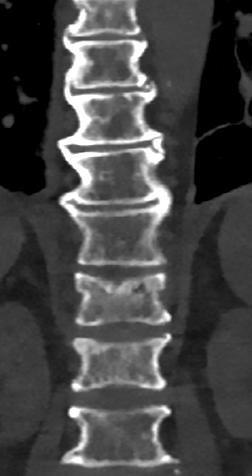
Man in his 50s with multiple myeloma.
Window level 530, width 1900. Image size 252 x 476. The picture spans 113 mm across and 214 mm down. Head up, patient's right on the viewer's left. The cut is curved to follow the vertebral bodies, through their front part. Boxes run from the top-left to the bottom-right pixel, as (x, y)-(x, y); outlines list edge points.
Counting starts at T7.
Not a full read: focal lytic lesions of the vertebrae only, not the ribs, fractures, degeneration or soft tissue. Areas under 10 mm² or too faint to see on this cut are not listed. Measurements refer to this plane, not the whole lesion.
Coronal reconstruction of a spine CT, monoenergetic 40 keV image; non-contrast, dual-layer spectral CT.
Levels shown: T7 to L2.
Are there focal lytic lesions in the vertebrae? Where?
22 mm focal lytic lesion, at (87, 46)-(130, 79). Focal lytic lesion, 15 mm, at (100, 109)-(132, 137). 26 mm focal lytic lesion, outline (127, 153) (134, 160) (131, 177) (136, 193) (132, 197) (114, 196) (109, 199) (99, 199) (96, 195) (92, 198) (89, 195) (97, 192) (93, 178) (96, 161) (107, 160) (108, 157). 27 mm focal lytic lesion, outline (114, 217) (130, 217) (138, 221) (145, 220) (146, 217) (149, 218) (132, 254) (120, 254) (111, 259) (104, 256) (104, 246) (98, 242) (103, 237) (95, 226) (100, 220) (109, 220). 11 mm focal lytic lesion, seen as 2 separate areas, of which the first was measured, (132, 295)-(151, 315) and (134, 284)-(145, 290). 6 mm focal lytic lesion, at (129, 367)-(138, 378). Focal lytic lesion, 36 mm, outline (143, 414) (155, 418) (149, 427) (150, 432) (141, 434) (142, 440) (149, 439) (154, 446) (156, 452) (152, 459) (141, 459) (142, 453) (136, 447) (133, 448) (130, 459) (97, 459) (86, 455) (85, 446) (89, 442) (88, 438) (92, 433) (90, 429) (93, 427) (90, 423) (108, 424) (109, 427) (102, 429) (107, 436) (103, 440) (118, 447) (122, 438) (127, 435) (126, 430) (120, 425) (114, 425) (114, 422).
In all, seven focal lytic lesions on this image. The largest measures 36 mm.